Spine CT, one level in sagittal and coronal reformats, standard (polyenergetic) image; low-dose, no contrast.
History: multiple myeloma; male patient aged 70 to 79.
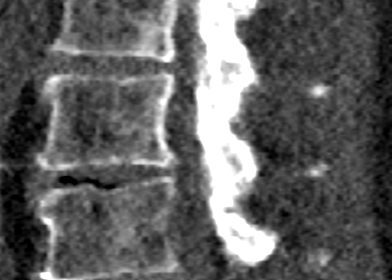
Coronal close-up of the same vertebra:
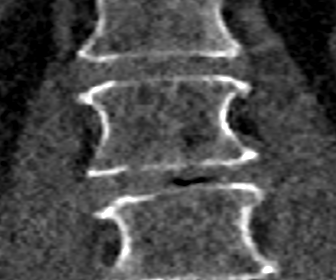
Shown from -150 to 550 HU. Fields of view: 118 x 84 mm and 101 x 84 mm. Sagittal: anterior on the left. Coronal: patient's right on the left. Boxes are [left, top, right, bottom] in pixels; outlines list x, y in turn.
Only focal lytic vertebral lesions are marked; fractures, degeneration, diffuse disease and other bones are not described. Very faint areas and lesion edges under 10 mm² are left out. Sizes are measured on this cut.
The pictures show the lumbar spine.
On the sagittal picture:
Focal osteolytic lesion, 10 by 7 mm, at [70, 113, 95, 145].
Focal osteolytic lesion, 4 by 3 mm, at [103, 131, 114, 141].
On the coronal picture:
- Focal osteolytic lesion, 11 by 9 mm, at [183, 112, 213, 146].
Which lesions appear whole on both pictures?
The lesion at [70, 113, 95, 145] (sagittal) is the one at [183, 112, 213, 146] (coronal): 8 mm front to back, 9 mm side to side, 10 mm tall.